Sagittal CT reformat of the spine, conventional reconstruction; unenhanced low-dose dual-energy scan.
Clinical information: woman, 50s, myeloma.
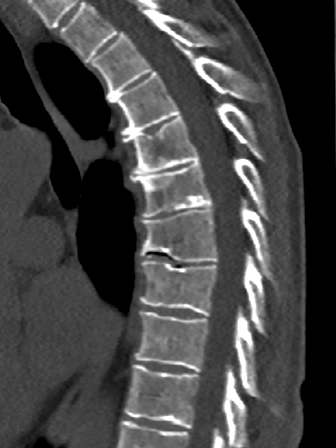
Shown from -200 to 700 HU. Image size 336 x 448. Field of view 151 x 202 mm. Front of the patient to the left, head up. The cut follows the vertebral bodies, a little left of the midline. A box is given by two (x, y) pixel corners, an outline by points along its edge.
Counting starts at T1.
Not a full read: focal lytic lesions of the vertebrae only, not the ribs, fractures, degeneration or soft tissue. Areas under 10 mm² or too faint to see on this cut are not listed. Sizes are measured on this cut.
Vertebrae in view: T1 to T11.
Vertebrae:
T1: (28, 0)-(77, 27); T2: (60, 0)-(157, 60); T3: (91, 11)-(210, 97); T4: (110, 47)-(248, 133); T5: (125, 104)-(261, 173); T6: (134, 159)-(265, 216); T7: (142, 211)-(270, 275); T8: (142, 259)-(265, 331); T9: (135, 313)-(257, 394); T10: (125, 365)-(246, 447); T11: (117, 422)-(224, 447)
Spine lesions on this image:
Focal lytic lesion, 1.2 x 1.0 cm, outline (154, 136) (159, 140) (167, 140) (165, 152) (174, 154) (172, 156) (158, 155) (156, 159) (152, 160) (153, 156) (151, 154) (151, 149).
Focal lytic lesion, 0.7 x 0.4 cm, at (154, 191)-(163, 206).
Focal lytic lesion, 1.0 x 0.5 cm, at (162, 234)-(183, 244).
Focal lytic lesion, 1.0 x 0.8 cm, at (138, 389)-(159, 407).